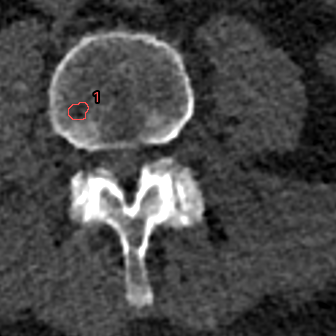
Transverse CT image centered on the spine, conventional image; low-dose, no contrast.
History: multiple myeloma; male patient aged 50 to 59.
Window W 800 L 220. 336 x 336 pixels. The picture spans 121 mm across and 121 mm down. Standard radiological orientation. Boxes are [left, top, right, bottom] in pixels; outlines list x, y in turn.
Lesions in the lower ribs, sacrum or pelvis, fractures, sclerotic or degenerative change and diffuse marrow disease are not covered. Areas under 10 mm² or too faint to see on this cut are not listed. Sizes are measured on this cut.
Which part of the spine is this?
Lumbar spine.
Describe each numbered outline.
1. Lytic lesion, 0.7 x 0.6 cm, at [69, 103, 87, 118].